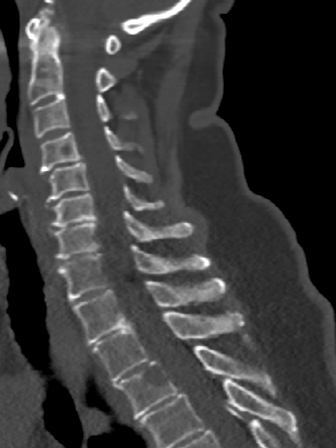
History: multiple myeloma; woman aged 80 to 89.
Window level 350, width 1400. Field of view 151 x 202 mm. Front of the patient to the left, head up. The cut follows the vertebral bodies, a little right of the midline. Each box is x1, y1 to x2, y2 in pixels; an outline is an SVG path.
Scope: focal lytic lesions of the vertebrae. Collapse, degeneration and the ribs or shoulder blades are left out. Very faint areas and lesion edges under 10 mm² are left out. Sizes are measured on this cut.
Spine CT, sagittal reformat, standard (polyenergetic) image; low-dose, no contrast.
The image shows C1 to T6.
Levels:
C1: x1=26 y1=11 x2=120 y2=54; C2: x1=28 y1=18 x2=116 y2=103; C3: x1=34 y1=94 x2=110 y2=136; C4: x1=40 y1=127 x2=122 y2=172; C5: x1=46 y1=156 x2=151 y2=200; C6: x1=52 y1=185 x2=163 y2=226; C7: x1=54 y1=211 x2=193 y2=259; T1: x1=58 y1=246 x2=210 y2=300; T2: x1=73 y1=278 x2=224 y2=343; T3: x1=94 y1=311 x2=249 y2=381; T4: x1=115 y1=345 x2=275 y2=418; T5: x1=140 y1=379 x2=299 y2=447; T6: x1=180 y1=419 x2=280 y2=447
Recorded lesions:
| Finding | Size | Location |
|---|---|---|
| lytic lesion | 0.5 x 0.4 cm | x1=61 y1=143 x2=70 y2=154 |
| lytic lesion | 1.6 x 0.9 cm, about 60 HU inside | x1=134 y1=366 x2=167 y2=385 |